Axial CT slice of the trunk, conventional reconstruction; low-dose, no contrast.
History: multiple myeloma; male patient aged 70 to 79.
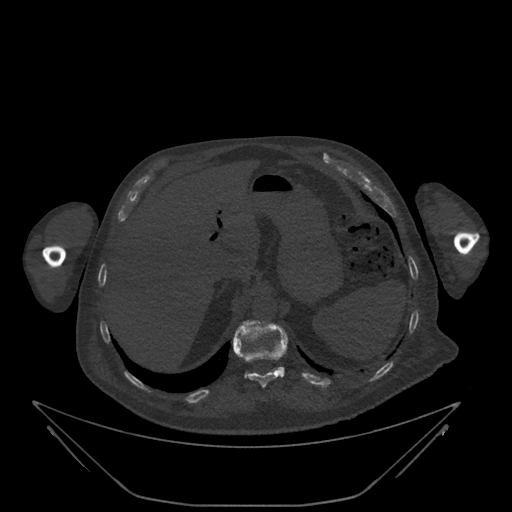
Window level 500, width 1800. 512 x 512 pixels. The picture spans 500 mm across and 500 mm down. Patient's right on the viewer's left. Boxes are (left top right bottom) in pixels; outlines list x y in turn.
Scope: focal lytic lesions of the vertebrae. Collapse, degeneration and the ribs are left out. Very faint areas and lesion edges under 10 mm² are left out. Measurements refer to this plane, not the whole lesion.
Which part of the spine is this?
The slice lies in the thoracic spine.
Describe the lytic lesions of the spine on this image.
No lytic lesion is recorded on this cut.